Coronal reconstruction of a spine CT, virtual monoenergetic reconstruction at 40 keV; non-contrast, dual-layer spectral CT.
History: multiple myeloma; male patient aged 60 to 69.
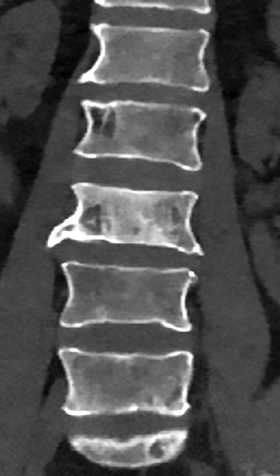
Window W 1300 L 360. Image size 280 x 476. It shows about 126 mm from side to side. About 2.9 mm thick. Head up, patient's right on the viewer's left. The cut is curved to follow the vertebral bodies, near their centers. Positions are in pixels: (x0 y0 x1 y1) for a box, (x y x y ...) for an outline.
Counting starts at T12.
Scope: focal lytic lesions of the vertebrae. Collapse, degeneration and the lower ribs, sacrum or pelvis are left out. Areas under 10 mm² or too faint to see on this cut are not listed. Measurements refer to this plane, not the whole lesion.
Levels shown: T12 to L5.
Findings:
| Label | Size on this cut | Position |
|---|---|---|
| lytic lesion | 15 x 10 mm | (91 109 114 136) |
| lytic lesion | 13 x 9 mm | (81 204 100 233) |